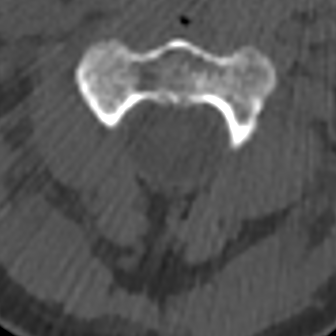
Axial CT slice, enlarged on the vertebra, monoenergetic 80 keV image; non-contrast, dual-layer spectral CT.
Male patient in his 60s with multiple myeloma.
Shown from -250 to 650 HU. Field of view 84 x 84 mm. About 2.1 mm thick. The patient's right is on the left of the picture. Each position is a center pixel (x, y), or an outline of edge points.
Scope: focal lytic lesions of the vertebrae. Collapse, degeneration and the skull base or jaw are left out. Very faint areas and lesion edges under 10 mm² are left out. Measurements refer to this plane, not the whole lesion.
This is C2.
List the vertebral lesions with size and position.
Focal osteolytic lesion, 18 x 8 mm, outline (168, 50) (185, 50) (201, 58) (206, 66) (191, 68) (184, 60) (165, 60) (157, 68) (157, 85) (152, 90) (141, 90) (140, 66) (156, 61).
In all, one focal osteolytic lesion on this image.